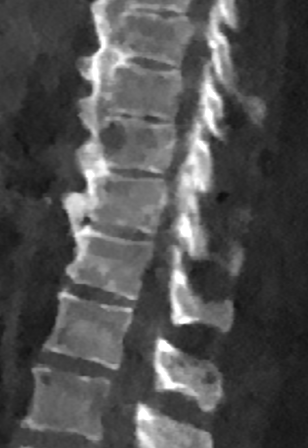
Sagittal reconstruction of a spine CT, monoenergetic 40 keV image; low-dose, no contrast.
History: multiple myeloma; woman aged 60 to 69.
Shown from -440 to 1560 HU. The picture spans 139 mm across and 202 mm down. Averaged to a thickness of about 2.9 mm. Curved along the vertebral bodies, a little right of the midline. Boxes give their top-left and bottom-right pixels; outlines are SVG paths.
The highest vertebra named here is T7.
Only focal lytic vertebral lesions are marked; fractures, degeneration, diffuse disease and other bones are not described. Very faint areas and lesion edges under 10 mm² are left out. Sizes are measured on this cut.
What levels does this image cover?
Vertebrae in view: T7 to L2.
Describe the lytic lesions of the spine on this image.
- Focal lytic lesion, partly visible, at x1=105 y1=0 x2=126 y2=23.
- Focal lytic lesion, 6 mm, at x1=118 y1=31 x2=125 y2=43.
- Focal lytic lesion, 9 mm, at x1=97 y1=99 x2=109 y2=118.
- Focal lytic lesion, 14 mm, at x1=99 y1=122 x2=124 y2=152.
- Focal lytic lesion, 6 mm, at x1=204 y1=372 x2=215 y2=383.
- Focal lytic lesion, 6 mm, at x1=40 y1=375 x2=52 y2=385.